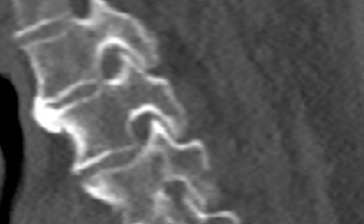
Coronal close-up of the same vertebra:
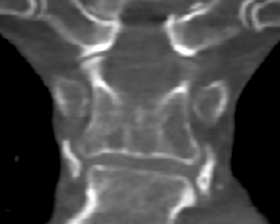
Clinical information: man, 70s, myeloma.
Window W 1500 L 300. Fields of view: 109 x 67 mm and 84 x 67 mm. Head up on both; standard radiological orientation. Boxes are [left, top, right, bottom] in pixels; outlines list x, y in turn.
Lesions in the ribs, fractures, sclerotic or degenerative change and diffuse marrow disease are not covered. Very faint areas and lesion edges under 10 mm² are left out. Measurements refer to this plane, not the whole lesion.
Spine CT, one level in sagittal and coronal reformats, standard (polyenergetic) image; low-dose technique without contrast.
Region: thoracic spine.
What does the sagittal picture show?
| Label | Size on this cut | Position |
|---|---|---|
| lytic lesion | 0.4 x 0.3 cm | [54, 68, 65, 80] |
| lytic lesion | 0.7 x 0.4 cm | [74, 45, 88, 66] |
| lytic lesion | 1.5 x 0.7 cm | [101, 98, 127, 146] |
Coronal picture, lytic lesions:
| Label | Size on this cut | Position |
|---|---|---|
| lytic lesion | 0.6 x 0.5 cm | [106, 130, 121, 147] |
| lytic lesion | 1.6 x 0.7 cm | [164, 107, 189, 158] |
| lytic lesion | partly shown | in 2 parts, [125, 207, 166, 223] and [148, 189, 163, 201] |
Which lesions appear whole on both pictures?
The lesion at [101, 98, 127, 146] (sagittal) is the one at [164, 107, 189, 158] (coronal): 8 mm front to back, 8 mm side to side, 15 mm tall.